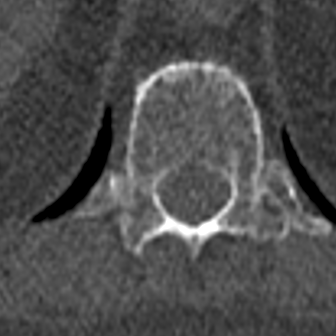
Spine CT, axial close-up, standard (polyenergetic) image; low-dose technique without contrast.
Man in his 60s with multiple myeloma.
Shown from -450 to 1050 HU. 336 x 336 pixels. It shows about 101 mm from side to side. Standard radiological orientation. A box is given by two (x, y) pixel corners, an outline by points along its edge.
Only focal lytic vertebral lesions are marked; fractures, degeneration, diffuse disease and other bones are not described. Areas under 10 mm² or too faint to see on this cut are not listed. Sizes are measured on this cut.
Thoracic spine.
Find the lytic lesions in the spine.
12 by 6 mm focal osteolytic lesion, at (235, 139)-(256, 177).